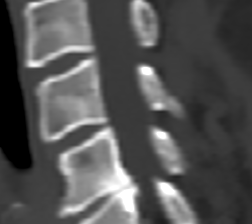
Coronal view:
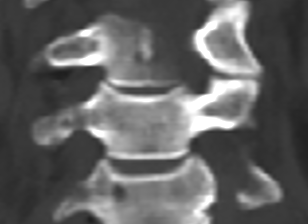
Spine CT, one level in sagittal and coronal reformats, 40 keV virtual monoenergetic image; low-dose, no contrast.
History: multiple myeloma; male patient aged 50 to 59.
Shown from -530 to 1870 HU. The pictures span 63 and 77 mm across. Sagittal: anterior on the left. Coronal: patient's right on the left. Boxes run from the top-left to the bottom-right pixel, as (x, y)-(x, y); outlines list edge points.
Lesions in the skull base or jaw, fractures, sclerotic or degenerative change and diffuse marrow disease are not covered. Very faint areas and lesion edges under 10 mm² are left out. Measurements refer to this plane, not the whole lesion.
Cervical spine.
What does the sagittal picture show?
No lytic lesion was outlined on this cut.
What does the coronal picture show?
No lytic lesion was outlined on this cut.